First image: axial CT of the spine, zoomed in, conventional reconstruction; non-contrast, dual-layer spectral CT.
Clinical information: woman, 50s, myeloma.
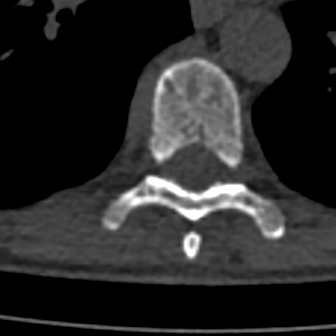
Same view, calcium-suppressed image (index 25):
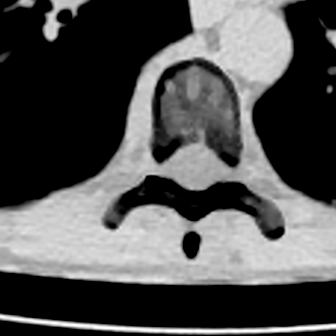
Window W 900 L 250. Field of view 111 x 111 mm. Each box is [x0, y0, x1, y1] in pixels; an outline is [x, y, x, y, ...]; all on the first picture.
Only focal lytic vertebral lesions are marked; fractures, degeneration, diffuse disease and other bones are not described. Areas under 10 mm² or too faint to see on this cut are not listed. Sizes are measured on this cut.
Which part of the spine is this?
Thoracic spine.
The vertebra's cross-section is at [102, 57, 284, 237].
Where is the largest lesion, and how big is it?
Focal osteolytic lesion, 6 mm, at [187, 78, 198, 95].